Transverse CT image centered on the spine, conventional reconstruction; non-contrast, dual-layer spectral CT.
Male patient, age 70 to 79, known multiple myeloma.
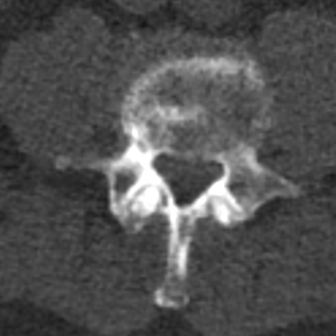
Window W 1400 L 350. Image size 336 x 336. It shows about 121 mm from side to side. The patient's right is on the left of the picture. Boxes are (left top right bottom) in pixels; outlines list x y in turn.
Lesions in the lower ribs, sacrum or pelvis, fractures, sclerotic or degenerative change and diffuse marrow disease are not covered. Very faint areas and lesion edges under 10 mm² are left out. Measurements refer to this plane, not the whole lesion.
The slice lies in the lumbar spine.
Levels in the slice: L3 and L4.
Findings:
Focal osteolytic lesion, 10 mm, at (173 128 196 149).
In all, one focal osteolytic lesion on this image.